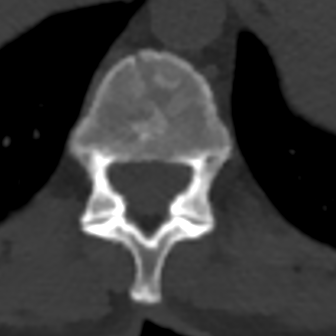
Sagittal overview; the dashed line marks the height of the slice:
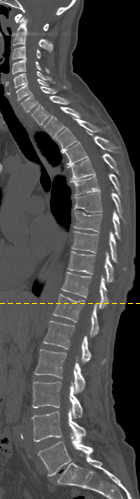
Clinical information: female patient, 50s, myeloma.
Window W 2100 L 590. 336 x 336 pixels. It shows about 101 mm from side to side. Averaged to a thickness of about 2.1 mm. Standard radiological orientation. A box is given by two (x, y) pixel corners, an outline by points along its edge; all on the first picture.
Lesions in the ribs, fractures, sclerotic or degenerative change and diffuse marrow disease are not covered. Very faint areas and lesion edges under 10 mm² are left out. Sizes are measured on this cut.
Top picture: axial CT of the spine, zoomed in, 40 keV virtual monoenergetic image; non-contrast, dual-layer spectral CT.
The slice cuts parts of T11 and T12.
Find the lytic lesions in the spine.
No focal lytic lesion is marked on this image.